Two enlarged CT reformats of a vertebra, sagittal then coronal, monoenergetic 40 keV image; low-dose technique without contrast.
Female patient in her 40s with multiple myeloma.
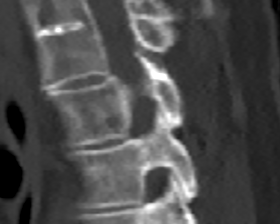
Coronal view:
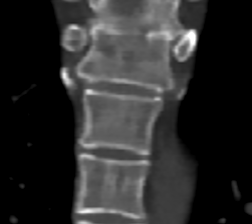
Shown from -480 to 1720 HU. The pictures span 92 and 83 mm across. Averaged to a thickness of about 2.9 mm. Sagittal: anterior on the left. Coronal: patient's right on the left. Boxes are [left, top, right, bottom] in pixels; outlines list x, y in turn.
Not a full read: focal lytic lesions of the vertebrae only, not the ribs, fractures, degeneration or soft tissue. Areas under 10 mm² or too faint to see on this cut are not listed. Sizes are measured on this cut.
The pictures show the thoracic spine.
The pictures are centered on T5. Neighbors in view: T3, T4, T6 and T7.
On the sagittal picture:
| Label | Size on this cut | Position |
|---|---|---|
| focal osteolytic lesion | partly visible | [37, 0, 54, 25] |
| focal osteolytic lesion | 0.6 x 0.3 cm | [72, 8, 87, 22] |
| focal osteolytic lesion | 1.1 x 0.6 cm | seen as 2 separate areas, of which the first was measured, outline [81, 103, 89, 105, 86, 113, 93, 113, 93, 121, 101, 126, 97, 133, 82, 127, 83, 121, 76, 110] and [106, 112, 119, 127] |
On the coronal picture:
| Label | Size on this cut | Position |
|---|---|---|
| focal osteolytic lesion | 0.9 x 0.3 cm | [136, 113, 148, 139] |